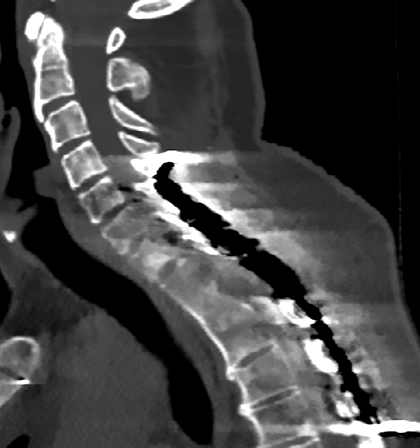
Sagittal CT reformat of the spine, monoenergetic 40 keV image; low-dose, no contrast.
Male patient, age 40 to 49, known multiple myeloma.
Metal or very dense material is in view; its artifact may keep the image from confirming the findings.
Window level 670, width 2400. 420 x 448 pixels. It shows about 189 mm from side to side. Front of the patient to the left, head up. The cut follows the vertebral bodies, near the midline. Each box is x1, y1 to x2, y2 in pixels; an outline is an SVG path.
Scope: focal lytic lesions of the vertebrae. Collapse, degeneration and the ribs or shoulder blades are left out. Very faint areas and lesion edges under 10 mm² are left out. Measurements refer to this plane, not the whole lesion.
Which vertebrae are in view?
Levels shown: C1 to T6.
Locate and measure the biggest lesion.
- 5 by 3 mm focal osteolytic lesion, at x1=104 y1=187 x2=112 y2=195.